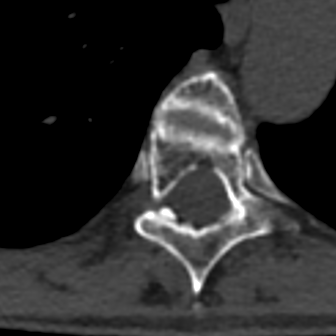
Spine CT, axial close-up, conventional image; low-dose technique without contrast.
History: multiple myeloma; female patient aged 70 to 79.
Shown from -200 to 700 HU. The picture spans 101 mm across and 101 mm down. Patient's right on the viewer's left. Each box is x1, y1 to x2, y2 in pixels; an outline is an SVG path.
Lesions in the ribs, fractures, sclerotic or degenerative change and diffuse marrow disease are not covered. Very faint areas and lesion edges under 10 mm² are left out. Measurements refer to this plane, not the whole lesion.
The slice lies in the thoracic spine.
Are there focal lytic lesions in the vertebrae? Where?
[{"label": "lytic lesion", "size": "10 by 4 mm", "location": "outline M207 82L212 89L206 95L189 98L181 93H187L191 85H204Z"},
{"label": "lytic lesion", "size": "14 by 7 mm", "location": "outline M168 154H193L196 160L181 167L166 185L160 188L159 180L166 178L170 171L165 163Z"}]